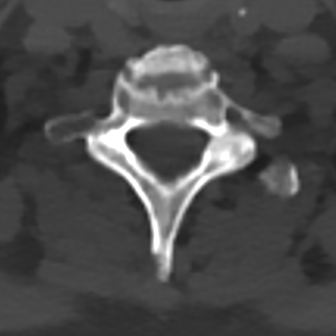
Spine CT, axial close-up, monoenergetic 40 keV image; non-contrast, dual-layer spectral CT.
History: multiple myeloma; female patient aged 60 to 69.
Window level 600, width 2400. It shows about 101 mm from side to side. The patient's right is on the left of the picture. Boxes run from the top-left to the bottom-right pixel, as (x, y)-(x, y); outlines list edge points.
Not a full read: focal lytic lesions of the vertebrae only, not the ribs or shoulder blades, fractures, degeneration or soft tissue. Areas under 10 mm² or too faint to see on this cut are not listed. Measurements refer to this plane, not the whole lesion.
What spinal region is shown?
Region: cervical and thoracic spine.
The vertebra's cross-section is at (45, 74)-(280, 278).
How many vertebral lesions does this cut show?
One focal osteolytic lesion.
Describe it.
Focal osteolytic lesion, 6 x 2 mm, at (120, 92)-(128, 112).